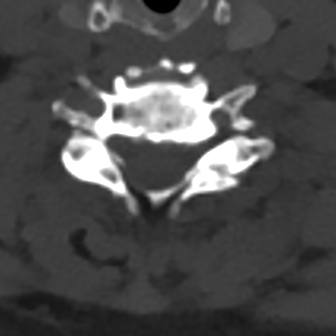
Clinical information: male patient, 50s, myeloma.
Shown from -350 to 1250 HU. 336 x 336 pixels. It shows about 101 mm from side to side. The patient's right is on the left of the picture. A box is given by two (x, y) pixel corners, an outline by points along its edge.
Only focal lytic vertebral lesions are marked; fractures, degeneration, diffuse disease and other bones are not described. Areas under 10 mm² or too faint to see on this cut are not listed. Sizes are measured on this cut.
Axial CT of the spine, zoomed in, virtual monoenergetic reconstruction at 40 keV; unenhanced low-dose dual-energy scan.
The slice lies in the cervical spine.
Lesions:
[{"label": "focal osteolytic lesion", "size": "5 by 3 mm", "location": "(113, 105)-(124, 119)"}]